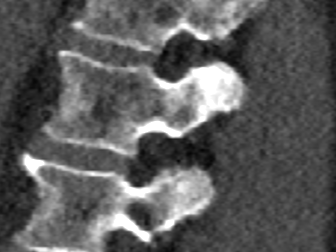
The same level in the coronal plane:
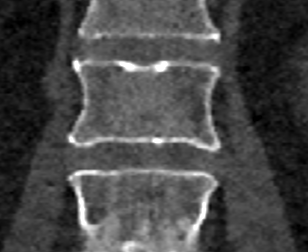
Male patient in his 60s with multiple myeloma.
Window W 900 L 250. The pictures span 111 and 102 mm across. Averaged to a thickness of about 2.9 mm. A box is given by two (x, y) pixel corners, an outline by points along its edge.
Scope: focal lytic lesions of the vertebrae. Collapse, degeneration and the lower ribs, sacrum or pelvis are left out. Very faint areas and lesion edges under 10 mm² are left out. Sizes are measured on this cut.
Spine CT, one level in sagittal and coronal reformats, conventional image; non-contrast, dual-layer spectral CT.
The pictures show the thoracic and lumbar spine.
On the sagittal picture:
Lytic lesion, 7 x 5 mm, at (157, 7)-(176, 22). 13 x 8 mm lytic lesion, at (91, 95)-(114, 133).
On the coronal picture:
14 x 5 mm lytic lesion, outline (198, 94) (204, 105) (204, 117) (199, 123) (197, 135) (194, 123) (188, 116) (194, 106) (194, 98).
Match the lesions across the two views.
Sagittal (91, 95)-(114, 133) matches coronal (188, 94)-(204, 135); AP 8 mm, transverse 5 mm, craniocaudal 14 mm.